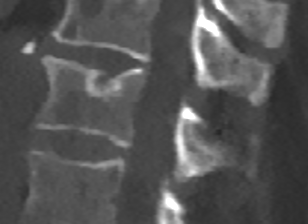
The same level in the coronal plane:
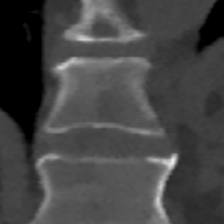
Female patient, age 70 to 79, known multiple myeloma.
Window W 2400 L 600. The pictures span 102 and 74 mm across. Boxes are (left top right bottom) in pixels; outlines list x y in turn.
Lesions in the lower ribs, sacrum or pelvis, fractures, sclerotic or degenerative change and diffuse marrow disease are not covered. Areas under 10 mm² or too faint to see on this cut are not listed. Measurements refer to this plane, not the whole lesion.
Spine CT, one level in sagittal and coronal reformats, virtual monoenergetic reconstruction at 40 keV; non-contrast, dual-layer spectral CT.
The pictures show the thoracic and lumbar spine.
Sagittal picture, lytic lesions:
Focal lytic lesion, 6 mm, at (65 20 76 38).
Focal lytic lesion, partly visible, outline (80 0 102 0 102 8 93 17 86 17 80 11).
Focal lytic lesion, 12 mm, outline (70 91 75 93 78 99 76 103 78 119 71 123 57 123 56 109).
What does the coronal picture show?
Focal lytic lesion, 9 mm, outline (97 15 110 20 117 33 113 36 99 36 92 28).
Focal lytic lesion, 11 mm, outline (102 92 114 96 117 103 117 121 106 121 98 117 95 99 99 105 103 97).
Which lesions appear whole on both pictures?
The lesion at (65 20 76 38) (sagittal) is the one at (92 15 117 36) (coronal): 4 mm front to back, 8 mm side to side, 7 mm tall.
Sagittal (56 91 78 123) matches coronal (95 92 117 121); AP 7 mm, transverse 7 mm, craniocaudal 11 mm.